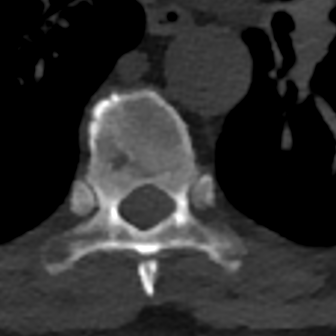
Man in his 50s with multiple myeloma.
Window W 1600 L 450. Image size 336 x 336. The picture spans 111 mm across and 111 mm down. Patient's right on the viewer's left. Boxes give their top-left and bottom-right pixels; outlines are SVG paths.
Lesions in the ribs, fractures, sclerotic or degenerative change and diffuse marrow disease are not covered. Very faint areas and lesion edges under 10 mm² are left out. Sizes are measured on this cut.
Spine CT, axial close-up, 40 keV virtual monoenergetic image; unenhanced low-dose dual-energy scan.
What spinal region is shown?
Thoracic spine.
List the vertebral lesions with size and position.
Focal lytic lesion, 7 mm, at x1=110 y1=152 x2=128 y2=171.